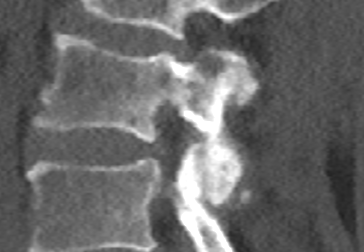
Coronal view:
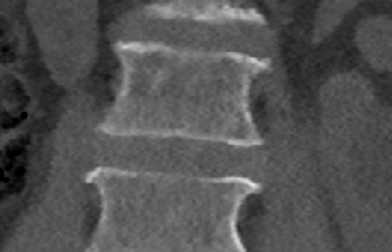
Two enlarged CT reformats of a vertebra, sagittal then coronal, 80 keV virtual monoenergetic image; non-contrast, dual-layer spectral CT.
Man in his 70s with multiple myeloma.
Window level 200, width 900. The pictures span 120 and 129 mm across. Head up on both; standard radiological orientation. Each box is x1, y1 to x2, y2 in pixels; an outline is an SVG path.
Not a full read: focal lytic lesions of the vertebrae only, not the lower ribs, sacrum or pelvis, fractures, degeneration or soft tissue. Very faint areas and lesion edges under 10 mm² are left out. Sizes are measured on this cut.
Region: lumbar spine.
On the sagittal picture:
| Finding | Size | Location |
|---|---|---|
| focal osteolytic lesion | 11 x 7 mm | x1=63 y1=64 x2=86 y2=92 |
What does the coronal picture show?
| Label | Size on this cut | Position |
|---|---|---|
| focal osteolytic lesion | 9 x 6 mm | x1=131 y1=74 x2=150 y2=97 |
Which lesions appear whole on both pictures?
Sagittal x1=63 y1=64 x2=86 y2=92 matches coronal x1=131 y1=74 x2=150 y2=97; AP 8 mm, transverse 6 mm, craniocaudal 9 mm.